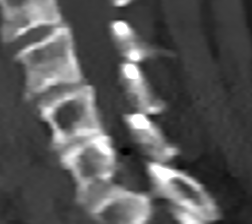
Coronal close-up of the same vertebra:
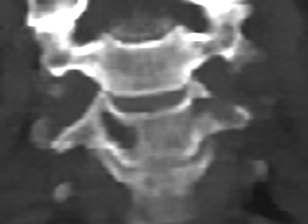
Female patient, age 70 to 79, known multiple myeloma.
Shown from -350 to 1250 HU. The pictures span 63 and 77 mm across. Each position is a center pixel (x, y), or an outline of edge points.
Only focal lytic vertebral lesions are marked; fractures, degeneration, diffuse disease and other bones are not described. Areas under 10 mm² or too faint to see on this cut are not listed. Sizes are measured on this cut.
Sagittal and coronal CT close-ups of one vertebra, virtual monoenergetic reconstruction at 40 keV; low-dose, no contrast.
The pictures show the cervical spine.
Centered on C5. Neighbors in view: C3, C4, C6 and C7.
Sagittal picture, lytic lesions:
[{"label": "lytic lesion", "size": "7 by 5 mm", "location": "center (67, 115)"},
{"label": "lytic lesion", "size": "6 by 4 mm", "location": "center (110, 211)"}]
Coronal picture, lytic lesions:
[{"label": "lytic lesion", "size": "11 by 5 mm", "location": "center (119, 130)"}]
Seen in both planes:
The lesion at center (67, 115) (sagittal) is the one at center (119, 130) (coronal): 5 mm front to back, 9 mm side to side, 9 mm tall.